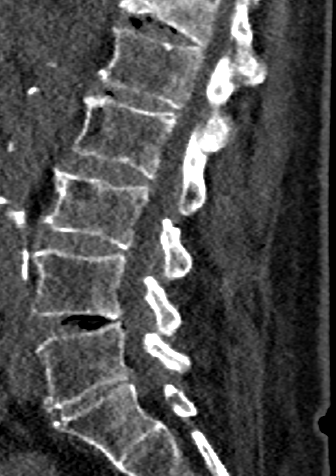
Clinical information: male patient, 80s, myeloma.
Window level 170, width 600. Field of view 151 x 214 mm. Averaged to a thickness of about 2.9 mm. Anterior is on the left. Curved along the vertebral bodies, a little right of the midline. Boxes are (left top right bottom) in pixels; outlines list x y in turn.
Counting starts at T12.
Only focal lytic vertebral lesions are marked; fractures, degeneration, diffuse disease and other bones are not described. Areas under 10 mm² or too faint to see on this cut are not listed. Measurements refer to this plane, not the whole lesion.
Sagittal CT reformat of the spine, conventional image; unenhanced low-dose dual-energy scan.
The image shows T12 to L5.
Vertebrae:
T12: (122 0 264 82); L1: (100 29 234 152); L2: (74 97 206 213); L3: (45 169 191 278); L4: (31 250 180 334); L5: (36 324 188 406)
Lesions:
19 by 7 mm focal osteolytic lesion, outline (97 108 101 108 104 113 102 117 102 128 97 136 98 139 91 141 86 145 81 145 83 139 87 136 87 131 92 119 92 111); about -20 HU inside. Focal osteolytic lesion, 10 by 8 mm, at (70 181 91 198); about 0 HU inside. Focal osteolytic lesion, 5 by 4 mm, at (55 362 64 371).
Summary: three focal osteolytic lesions. The largest measures 19 by 7 mm.